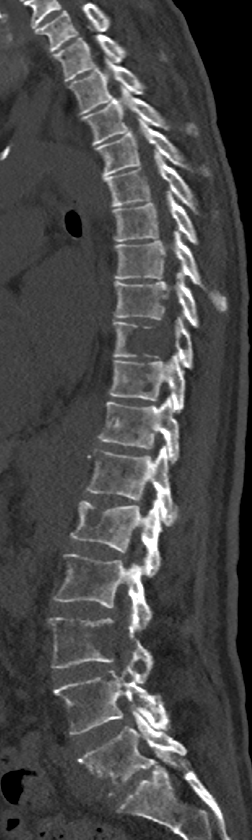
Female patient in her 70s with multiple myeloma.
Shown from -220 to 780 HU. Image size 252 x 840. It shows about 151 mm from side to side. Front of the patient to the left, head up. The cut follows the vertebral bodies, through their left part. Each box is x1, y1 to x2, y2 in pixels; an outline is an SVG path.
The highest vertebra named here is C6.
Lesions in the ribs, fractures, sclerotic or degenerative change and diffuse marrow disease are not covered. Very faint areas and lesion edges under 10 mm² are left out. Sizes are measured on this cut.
Spine CT, sagittal reformat, standard (polyenergetic) image; low-dose technique without contrast.
Levels shown: C6 to L5.
Lesions:
- 0.6 x 0.4 cm focal osteolytic lesion, at x1=99 y1=126 x2=106 y2=133.
- 0.6 x 0.5 cm focal osteolytic lesion, at x1=117 y1=183 x2=124 y2=191.
- 3.2 x 1.8 cm focal osteolytic lesion, outline M157 325H173L172 342L158 344L152 348V353L137 355L127 351L125 346L127 335L133 329L139 326L151 328Z.
- 0.5 x 0.4 cm focal osteolytic lesion, at x1=180 y1=338 x2=186 y2=346.
- 0.7 x 0.5 cm focal osteolytic lesion, at x1=143 y1=383 x2=152 y2=390.
- 0.6 x 0.3 cm focal osteolytic lesion, at x1=122 y1=466 x2=127 y2=475.
- 1.7 x 1.1 cm focal osteolytic lesion, at x1=86 y1=509 x2=111 y2=529.
- 0.7 x 0.5 cm focal osteolytic lesion, at x1=135 y1=661 x2=143 y2=672.
- 0.5 x 0.4 cm focal osteolytic lesion, at x1=103 y1=674 x2=111 y2=680.
- 1.1 x 0.6 cm focal osteolytic lesion, at x1=109 y1=751 x2=127 y2=761.